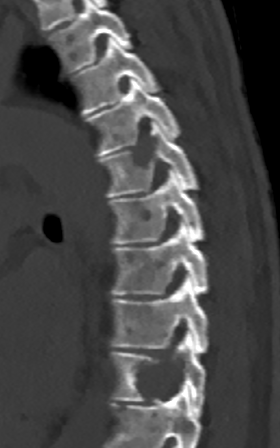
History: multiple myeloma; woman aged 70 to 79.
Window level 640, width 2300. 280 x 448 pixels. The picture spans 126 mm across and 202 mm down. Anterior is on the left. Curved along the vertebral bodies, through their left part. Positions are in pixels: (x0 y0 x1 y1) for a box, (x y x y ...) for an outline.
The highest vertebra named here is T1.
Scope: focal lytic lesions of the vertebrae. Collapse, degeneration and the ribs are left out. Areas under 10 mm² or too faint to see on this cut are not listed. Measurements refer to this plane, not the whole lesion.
Sagittal CT reformat of the spine, monoenergetic 40 keV image; low-dose technique without contrast.
Levels shown: T1 to T10.
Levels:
T1: (33 0 108 29)
T2: (51 0 130 70)
T3: (72 38 156 113)
T4: (88 80 178 154)
T5: (101 122 197 196)
T6: (110 170 202 244)
T7: (112 222 206 294)
T8: (112 276 208 352)
T9: (111 332 206 413)
T10: (105 391 199 447)
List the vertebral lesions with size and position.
Lytic lesion, 9 x 6 mm, at (133 152 147 167). 4 x 4 mm lytic lesion, at (142 210 150 219). Lytic lesion, 4 x 3 mm, at (157 261 165 268). Lytic lesion, 25 x 18 mm, outline (159 356 182 358 184 361 182 380 177 383 162 382 158 386 160 396 148 401 138 388 139 369 134 367 141 361 156 361).
Total: four lytic lesions. Largest: 25 x 18 mm.